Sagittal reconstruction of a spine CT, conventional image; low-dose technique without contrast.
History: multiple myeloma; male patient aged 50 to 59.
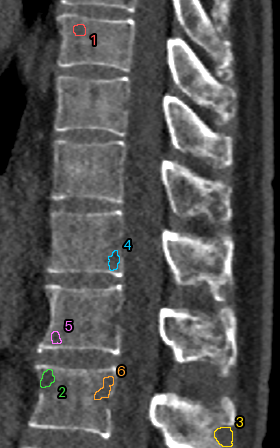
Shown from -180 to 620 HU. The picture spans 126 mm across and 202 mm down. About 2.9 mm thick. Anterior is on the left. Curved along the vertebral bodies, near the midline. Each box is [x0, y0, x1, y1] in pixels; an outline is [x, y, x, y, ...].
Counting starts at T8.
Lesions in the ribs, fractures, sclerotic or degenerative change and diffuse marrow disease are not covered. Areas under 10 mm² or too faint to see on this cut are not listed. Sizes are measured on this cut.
Levels shown: T8 to L2.
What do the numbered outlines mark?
1. 6 mm focal lytic lesion, at [74, 25, 84, 34].
2. 8 mm focal lytic lesion, at [41, 370, 53, 386].
3. 9 mm focal lytic lesion, at [215, 428, 231, 445].
4. 9 mm focal lytic lesion, at [109, 251, 118, 269].
5. 5 mm focal lytic lesion, at [52, 332, 60, 342].
6. 12 mm focal lytic lesion, at [95, 377, 112, 398].